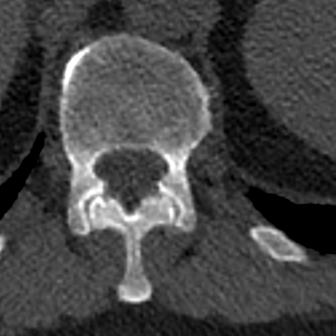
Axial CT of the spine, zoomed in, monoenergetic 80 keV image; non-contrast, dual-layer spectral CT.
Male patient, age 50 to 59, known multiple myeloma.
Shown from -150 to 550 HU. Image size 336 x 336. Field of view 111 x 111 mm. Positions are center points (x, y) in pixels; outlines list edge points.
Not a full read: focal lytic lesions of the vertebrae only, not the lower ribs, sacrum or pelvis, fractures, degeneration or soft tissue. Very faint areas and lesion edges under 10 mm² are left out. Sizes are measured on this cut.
Region: thoracic and lumbar spine.
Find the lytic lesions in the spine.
No lytic lesion was outlined on this cut.